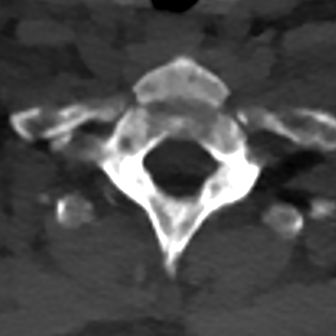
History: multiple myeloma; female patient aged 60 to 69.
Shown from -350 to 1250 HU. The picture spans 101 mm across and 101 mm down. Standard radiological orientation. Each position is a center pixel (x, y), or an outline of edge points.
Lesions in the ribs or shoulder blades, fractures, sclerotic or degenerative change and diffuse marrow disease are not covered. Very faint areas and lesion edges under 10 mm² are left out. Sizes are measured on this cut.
Axial CT of the spine, zoomed in, virtual monoenergetic reconstruction at 40 keV; non-contrast, dual-layer spectral CT.
Cervical and thoracic spine.
The slice cuts parts of C7, T1 and T2.
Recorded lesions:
No lytic lesion was outlined on this cut.